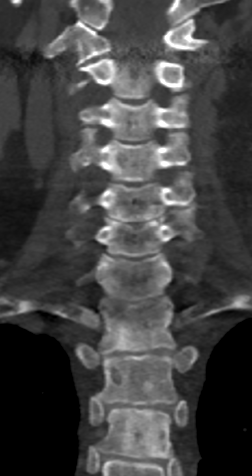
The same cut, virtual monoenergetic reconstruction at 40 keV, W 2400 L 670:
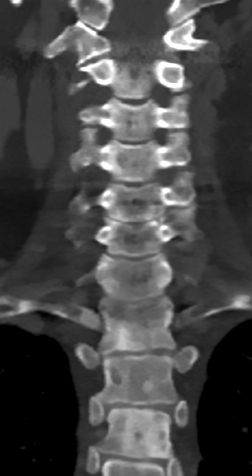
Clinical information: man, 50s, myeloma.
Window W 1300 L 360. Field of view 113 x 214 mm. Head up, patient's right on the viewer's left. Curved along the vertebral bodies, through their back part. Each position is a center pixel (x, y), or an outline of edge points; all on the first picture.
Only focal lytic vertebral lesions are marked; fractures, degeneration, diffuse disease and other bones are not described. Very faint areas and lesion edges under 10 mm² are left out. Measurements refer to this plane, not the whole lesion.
Top picture: spine CT, coronal reformat, conventional image; non-contrast, dual-layer spectral CT.
The image shows C1 to T4.
Findings:
- 7 x 7 mm focal lytic lesion, at center (117, 311).
- 8 x 3 mm focal lytic lesion, at center (147, 308).
- 8 x 4 mm focal lytic lesion, at center (115, 376).